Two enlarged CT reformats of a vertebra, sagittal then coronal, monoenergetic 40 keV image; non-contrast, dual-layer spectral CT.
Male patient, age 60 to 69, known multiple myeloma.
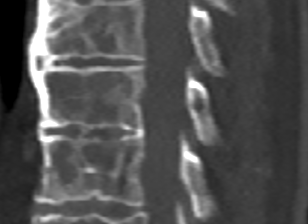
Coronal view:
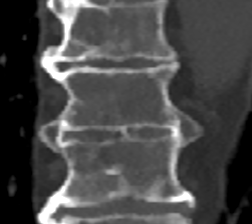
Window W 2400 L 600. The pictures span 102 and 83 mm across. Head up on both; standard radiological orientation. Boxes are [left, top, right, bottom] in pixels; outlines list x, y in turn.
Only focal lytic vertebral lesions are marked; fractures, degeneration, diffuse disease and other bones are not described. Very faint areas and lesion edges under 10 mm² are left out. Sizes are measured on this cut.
The pictures show the thoracic spine.
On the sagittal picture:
| Label | Size on this cut | Position |
|---|---|---|
| osteolytic lesion | 8 x 6 mm | in 2 parts (size of the first), [94, 33, 113, 51] and [120, 9, 131, 37] |
| osteolytic lesion | 27 x 17 mm | outline [104, 71, 110, 72, 113, 77, 118, 72, 122, 74, 122, 80, 101, 95, 104, 104, 116, 107, 115, 119, 89, 123, 87, 115, 96, 99, 88, 92, 76, 97, 80, 99, 83, 110, 72, 112, 68, 117, 62, 116, 61, 111, 52, 105, 52, 94, 46, 82, 51, 74, 76, 73, 85, 82, 95, 73] |
| osteolytic lesion | 14 x 8 mm | in 2 parts (size of the first), outline [60, 142, 67, 142, 74, 148, 66, 160, 78, 172, 77, 177, 65, 185, 58, 180, 61, 171, 56, 168, 52, 156] and outline [89, 144, 100, 144, 106, 151, 115, 149, 113, 167, 108, 169, 88, 161, 82, 148] |
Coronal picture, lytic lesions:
| Label | Size on this cut | Position |
|---|---|---|
| osteolytic lesion | 22 x 12 mm | in 2 parts (size of the first), outline [115, 10, 121, 12, 128, 20, 133, 20, 135, 25, 131, 28, 123, 23, 101, 21, 99, 26, 105, 38, 96, 45, 71, 35, 71, 30, 80, 13, 98, 11, 108, 16] and [71, 46, 84, 54] |
| osteolytic lesion | 31 x 17 mm | outline [78, 73, 87, 74, 89, 78, 98, 75, 101, 81, 115, 75, 131, 75, 141, 80, 142, 88, 146, 76, 155, 84, 158, 113, 154, 119, 142, 117, 139, 121, 136, 117, 133, 121, 130, 117, 121, 123, 116, 106, 114, 123, 106, 125, 103, 116, 112, 104, 109, 93, 106, 91, 101, 96, 93, 92, 87, 100, 81, 99, 74, 93, 70, 81] |
| osteolytic lesion | 17 x 13 mm | outline [115, 140, 128, 143, 131, 148, 134, 142, 142, 145, 141, 164, 143, 168, 138, 174, 138, 183, 135, 185, 130, 184, 121, 173, 119, 163, 102, 163, 97, 157, 101, 148, 110, 146] |
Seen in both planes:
Sagittal [46, 71, 122, 123] matches coronal [70, 73, 158, 125]; AP 25 mm, transverse 29 mm, craniocaudal 17 mm.